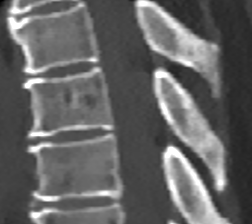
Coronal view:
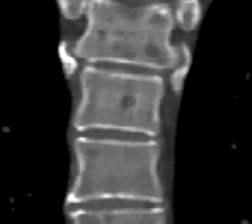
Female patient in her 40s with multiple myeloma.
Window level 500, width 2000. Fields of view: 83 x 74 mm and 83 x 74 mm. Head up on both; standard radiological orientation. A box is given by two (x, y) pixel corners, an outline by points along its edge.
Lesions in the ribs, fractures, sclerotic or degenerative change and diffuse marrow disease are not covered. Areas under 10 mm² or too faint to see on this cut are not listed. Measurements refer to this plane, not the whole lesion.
Sagittal and coronal CT close-ups of one vertebra, monoenergetic 40 keV image; low-dose, no contrast.
The pictures show the thoracic spine.
The pictures are centered on T6. Also in view: T4, T5, T7 and T8.
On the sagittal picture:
Osteolytic lesion, 5 mm, at (83, 94)-(95, 107).
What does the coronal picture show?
Osteolytic lesion, 8 mm, at (145, 41)-(161, 60). 6 mm osteolytic lesion, at (120, 96)-(135, 109).
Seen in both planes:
The lesion at (83, 94)-(95, 107) (sagittal) is the one at (120, 96)-(135, 109) (coronal): 4 mm front to back, 5 mm side to side, 4 mm tall.